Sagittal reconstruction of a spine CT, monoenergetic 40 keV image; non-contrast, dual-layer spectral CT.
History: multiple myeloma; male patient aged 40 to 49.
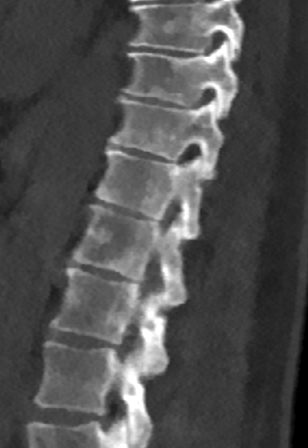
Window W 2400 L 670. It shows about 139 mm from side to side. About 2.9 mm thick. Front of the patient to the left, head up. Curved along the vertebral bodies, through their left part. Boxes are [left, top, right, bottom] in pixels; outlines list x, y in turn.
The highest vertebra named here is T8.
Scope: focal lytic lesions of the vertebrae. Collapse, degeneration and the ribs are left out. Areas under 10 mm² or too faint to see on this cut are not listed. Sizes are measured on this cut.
The image shows T8 to L3.
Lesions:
No lytic lesion was outlined on this cut.